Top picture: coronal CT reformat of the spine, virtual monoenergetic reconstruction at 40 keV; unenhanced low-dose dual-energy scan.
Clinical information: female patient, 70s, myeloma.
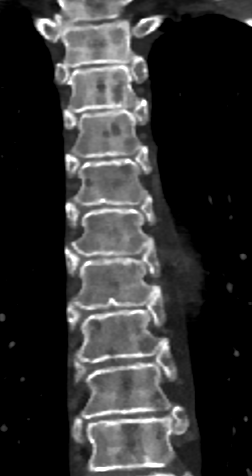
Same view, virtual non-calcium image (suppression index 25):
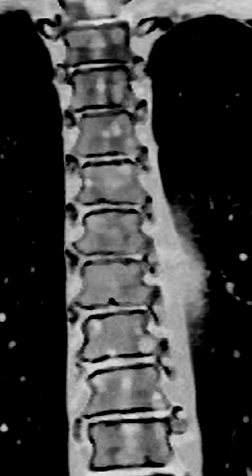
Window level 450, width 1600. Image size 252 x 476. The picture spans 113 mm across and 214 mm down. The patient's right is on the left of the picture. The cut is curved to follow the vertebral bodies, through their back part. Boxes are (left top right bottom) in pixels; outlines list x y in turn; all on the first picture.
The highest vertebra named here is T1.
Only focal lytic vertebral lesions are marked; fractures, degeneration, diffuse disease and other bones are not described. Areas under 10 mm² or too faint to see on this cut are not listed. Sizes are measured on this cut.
Levels shown: T1 to T10.
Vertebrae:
T1: (57 0 131 22)
T2: (64 22 133 65)
T3: (69 66 137 112)
T4: (72 110 139 157)
T5: (74 159 145 204)
T6: (72 209 147 255)
T7: (76 259 149 309)
T8: (78 310 157 361)
T9: (82 364 168 416)
T10: (86 418 174 470)
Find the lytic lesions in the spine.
| Label | Size on this cut | Position |
|---|---|---|
| focal lytic lesion | 8 mm | (113 85 120 101) |
| focal lytic lesion | 6 mm | (111 123 118 134) |
| focal lytic lesion | 6 mm | (90 321 100 331) |
| focal lytic lesion | 6 mm | (121 377 131 389) |
| focal lytic lesion | 17 mm | outline (128 423 137 424 137 427 133 430 133 438 139 440 139 444 136 444 133 448 135 453 131 456 131 459 129 451 125 449 125 445 129 442 129 439 124 433 124 426) |